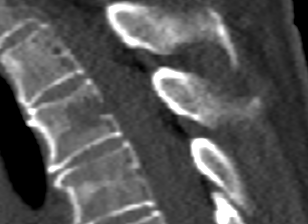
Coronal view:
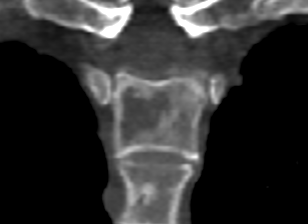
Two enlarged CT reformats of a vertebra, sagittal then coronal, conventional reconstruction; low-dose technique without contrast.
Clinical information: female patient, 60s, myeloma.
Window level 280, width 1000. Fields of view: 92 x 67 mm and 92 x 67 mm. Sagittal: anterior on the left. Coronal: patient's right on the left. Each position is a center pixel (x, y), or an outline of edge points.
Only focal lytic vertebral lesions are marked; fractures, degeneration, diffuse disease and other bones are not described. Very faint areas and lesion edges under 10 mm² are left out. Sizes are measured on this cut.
Region: thoracic spine.
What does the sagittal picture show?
[{"label": "focal lytic lesion", "size": "11 by 9 mm", "location": "center (85, 112)"}]
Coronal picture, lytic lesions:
[{"label": "focal lytic lesion", "size": "18 by 13 mm", "location": "center (144, 114)"}]
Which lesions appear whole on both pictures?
Sagittal center (85, 112) matches coronal center (144, 114); AP 11 mm, transverse 14 mm, craniocaudal 15 mm.